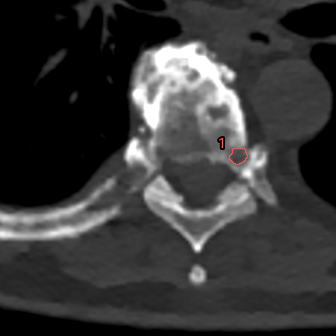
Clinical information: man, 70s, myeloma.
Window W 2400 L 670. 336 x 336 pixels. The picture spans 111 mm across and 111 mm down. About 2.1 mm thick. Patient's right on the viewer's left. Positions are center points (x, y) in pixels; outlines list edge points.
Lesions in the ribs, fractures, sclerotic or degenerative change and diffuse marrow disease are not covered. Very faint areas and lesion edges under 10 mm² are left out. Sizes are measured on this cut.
Axial CT slice, enlarged on the vertebra, 40 keV virtual monoenergetic image; non-contrast, dual-layer spectral CT.
Region: thoracic spine.
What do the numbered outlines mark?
1. Lytic lesion, 6 x 5 mm, at center (238, 156).